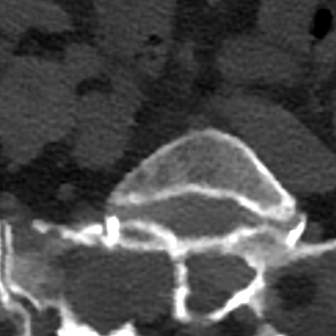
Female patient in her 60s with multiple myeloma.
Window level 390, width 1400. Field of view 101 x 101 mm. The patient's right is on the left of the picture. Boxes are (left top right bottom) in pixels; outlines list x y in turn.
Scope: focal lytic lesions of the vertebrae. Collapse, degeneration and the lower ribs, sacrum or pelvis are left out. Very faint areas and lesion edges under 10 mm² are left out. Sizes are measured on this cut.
Transverse CT image centered on the spine, virtual monoenergetic reconstruction at 40 keV; low-dose technique without contrast.
Lumbar spine.
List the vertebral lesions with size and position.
No focal lytic lesion is marked on this image.